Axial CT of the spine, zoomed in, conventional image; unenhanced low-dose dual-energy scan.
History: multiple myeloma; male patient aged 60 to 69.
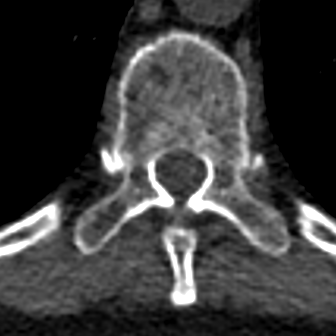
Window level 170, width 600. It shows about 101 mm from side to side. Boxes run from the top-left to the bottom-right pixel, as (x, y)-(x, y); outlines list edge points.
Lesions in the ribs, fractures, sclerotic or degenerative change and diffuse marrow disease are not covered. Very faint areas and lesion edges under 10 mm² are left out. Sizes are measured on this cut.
Region: thoracic spine.
Vertebra: (73, 31)-(289, 253).
Lesions:
Focal lytic lesion, 13 x 9 mm, at (127, 107)-(156, 149).
Focal lytic lesion, 6 x 4 mm, at (150, 66)-(169, 84).